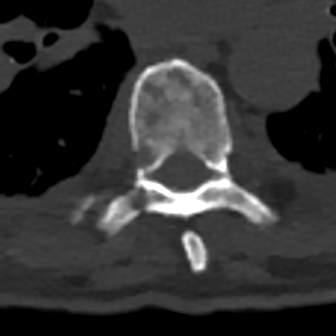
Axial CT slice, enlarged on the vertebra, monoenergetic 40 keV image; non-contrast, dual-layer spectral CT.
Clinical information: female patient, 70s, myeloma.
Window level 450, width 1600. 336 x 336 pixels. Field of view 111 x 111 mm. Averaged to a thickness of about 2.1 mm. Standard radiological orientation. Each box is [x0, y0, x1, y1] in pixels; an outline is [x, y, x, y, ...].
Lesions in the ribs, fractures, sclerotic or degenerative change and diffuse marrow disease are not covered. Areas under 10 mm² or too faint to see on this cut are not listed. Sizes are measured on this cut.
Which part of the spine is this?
The slice lies in the thoracic spine.
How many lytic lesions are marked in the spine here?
Four focal osteolytic lesions.
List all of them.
- Focal osteolytic lesion, 0.7 x 0.6 cm, at [135, 145, 153, 165].
- Focal osteolytic lesion, 0.7 x 0.4 cm, at [144, 83, 163, 97].
- Focal osteolytic lesion, 0.6 x 0.4 cm, at [145, 113, 160, 126].
- Focal osteolytic lesion, 0.8 x 0.4 cm, at [167, 69, 190, 85].